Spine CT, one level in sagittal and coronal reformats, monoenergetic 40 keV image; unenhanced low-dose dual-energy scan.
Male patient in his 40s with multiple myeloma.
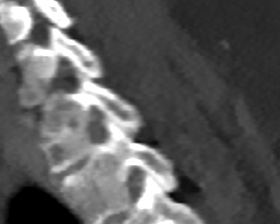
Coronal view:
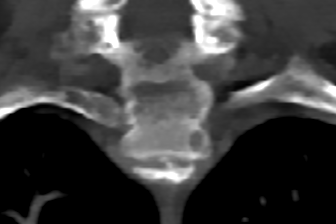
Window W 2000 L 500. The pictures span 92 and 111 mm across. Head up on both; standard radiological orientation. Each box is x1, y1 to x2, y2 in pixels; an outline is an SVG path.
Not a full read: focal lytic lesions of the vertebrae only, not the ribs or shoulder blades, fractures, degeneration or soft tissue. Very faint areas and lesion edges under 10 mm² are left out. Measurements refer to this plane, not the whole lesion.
The pictures show the cervical and thoracic spine.
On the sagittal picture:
Lytic lesion, 6 x 4 mm, at x1=49 y1=145 x2=62 y2=160.
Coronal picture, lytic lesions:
Lytic lesion, 6 x 4 mm, at x1=190 y1=132 x2=202 y2=147.
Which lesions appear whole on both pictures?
Sagittal x1=49 y1=145 x2=62 y2=160 matches coronal x1=190 y1=132 x2=202 y2=147; AP 4 mm, transverse 4 mm, craniocaudal 5 mm.